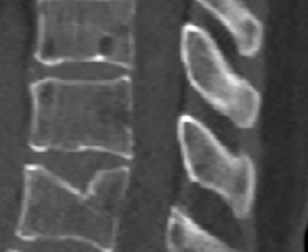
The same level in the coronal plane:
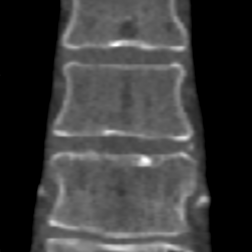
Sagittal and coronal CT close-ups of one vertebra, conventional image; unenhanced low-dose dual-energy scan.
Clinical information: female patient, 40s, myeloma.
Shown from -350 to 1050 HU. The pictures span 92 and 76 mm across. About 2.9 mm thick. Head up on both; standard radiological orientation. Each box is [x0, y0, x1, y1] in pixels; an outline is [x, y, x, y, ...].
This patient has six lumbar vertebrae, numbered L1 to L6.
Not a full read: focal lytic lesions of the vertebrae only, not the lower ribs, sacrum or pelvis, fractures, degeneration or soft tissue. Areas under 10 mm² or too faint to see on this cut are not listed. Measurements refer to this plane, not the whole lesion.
Region: thoracic and lumbar spine.
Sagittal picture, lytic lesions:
Osteolytic lesion, 5 x 3 mm, at [44, 38, 54, 55].
Osteolytic lesion, 6 x 4 mm, at [100, 36, 112, 55].
Osteolytic lesion, 6 x 4 mm, at [41, 85, 53, 105].
Osteolytic lesion, 13 x 9 mm, at [96, 99, 134, 129].
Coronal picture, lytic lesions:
Osteolytic lesion, 7 x 6 mm, at [119, 18, 138, 39].
Osteolytic lesion, 9 x 3 mm, at [122, 84, 131, 113].
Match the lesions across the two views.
Sagittal [100, 36, 112, 55] matches coronal [119, 18, 138, 39]; AP 4 mm, transverse 6 mm, craniocaudal 6 mm.
Sagittal [96, 99, 134, 129] matches coronal [122, 84, 131, 113]; AP 12 mm, transverse 3 mm, craniocaudal 9 mm.